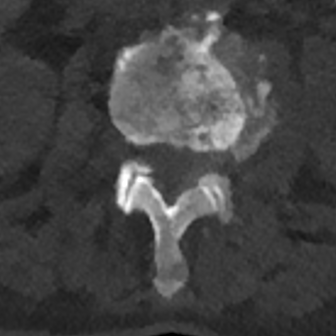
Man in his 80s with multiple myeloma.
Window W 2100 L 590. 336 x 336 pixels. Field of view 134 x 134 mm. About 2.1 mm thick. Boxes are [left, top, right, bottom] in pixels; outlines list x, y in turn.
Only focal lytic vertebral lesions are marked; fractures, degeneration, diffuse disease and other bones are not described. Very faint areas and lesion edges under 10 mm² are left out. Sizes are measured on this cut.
Axial CT of the spine, zoomed in, 40 keV virtual monoenergetic image; low-dose, no contrast.
Region: lumbar spine.
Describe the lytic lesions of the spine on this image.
No lytic lesion was outlined on this cut.